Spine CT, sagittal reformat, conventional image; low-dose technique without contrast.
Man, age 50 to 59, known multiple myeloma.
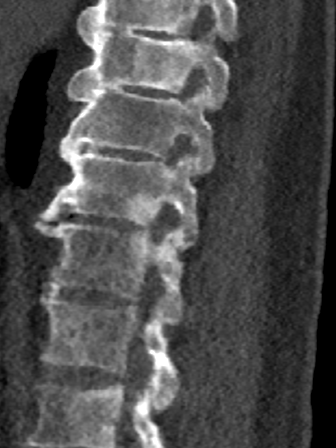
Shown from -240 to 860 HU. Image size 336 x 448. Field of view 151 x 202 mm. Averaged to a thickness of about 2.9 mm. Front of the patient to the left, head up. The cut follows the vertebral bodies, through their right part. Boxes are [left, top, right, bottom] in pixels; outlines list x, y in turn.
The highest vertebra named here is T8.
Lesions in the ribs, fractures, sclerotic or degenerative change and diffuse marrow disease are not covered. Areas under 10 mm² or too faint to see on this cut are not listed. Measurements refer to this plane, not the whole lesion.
Levels shown: T8 to L2.
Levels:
T8: [96, 0, 236, 40]; T9: [68, 7, 230, 108]; T10: [61, 84, 215, 173]; T11: [38, 151, 197, 247]; T12: [45, 223, 182, 323]; L1: [42, 295, 179, 409]; L2: [27, 385, 162, 447]
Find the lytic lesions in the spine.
- 4 x 4 mm focal osteolytic lesion, at [55, 413, 64, 421].